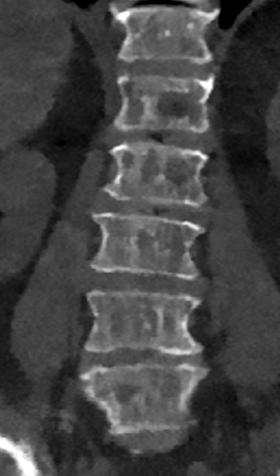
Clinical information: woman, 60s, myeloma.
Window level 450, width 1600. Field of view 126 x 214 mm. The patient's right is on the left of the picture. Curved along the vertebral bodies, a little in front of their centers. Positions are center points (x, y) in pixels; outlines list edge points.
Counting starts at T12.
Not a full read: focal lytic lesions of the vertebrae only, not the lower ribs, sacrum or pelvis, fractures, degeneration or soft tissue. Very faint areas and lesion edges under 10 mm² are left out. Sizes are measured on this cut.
Coronal reconstruction of a spine CT, 40 keV virtual monoenergetic image; unenhanced low-dose dual-energy scan.
Vertebrae in view: T12 to L5.
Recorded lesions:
| Finding | Size | Location |
|---|---|---|
| focal osteolytic lesion | 2.2 x 1.5 cm | in 2 parts (size of the first), center (179, 105) and center (133, 102) |
| focal osteolytic lesion | 2.1 x 1.6 cm | in 3 parts (size of the first), center (181, 178), center (150, 166) and center (127, 159) |
| focal osteolytic lesion | 0.9 x 0.7 cm | center (114, 227) |
| focal osteolytic lesion | 2.2 x 1.6 cm | in 2 parts (size of the first), outline (163, 225) (169, 226) (164, 239) (168, 244) (172, 238) (173, 225) (178, 225) (181, 228) (188, 228) (192, 232) (191, 237) (183, 242) (185, 249) (182, 254) (182, 262) (177, 271) (168, 271) (167, 266) (173, 252) (170, 247) (164, 247) (157, 239) (157, 230) (164, 230) (165, 227) and center (144, 243) |
| focal osteolytic lesion | 1.8 x 0.6 cm | in 3 parts (size of the first), outline (144, 298) (151, 302) (151, 308) (156, 314) (155, 335) (146, 332) (150, 331) (152, 328) (142, 311) (144, 304) (140, 299), center (169, 324) and center (138, 326) |
| focal osteolytic lesion | 1.0 x 0.9 cm | center (125, 393) |
| focal osteolytic lesion | 1.1 x 0.9 cm | center (169, 385) |